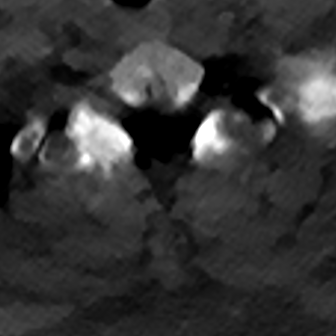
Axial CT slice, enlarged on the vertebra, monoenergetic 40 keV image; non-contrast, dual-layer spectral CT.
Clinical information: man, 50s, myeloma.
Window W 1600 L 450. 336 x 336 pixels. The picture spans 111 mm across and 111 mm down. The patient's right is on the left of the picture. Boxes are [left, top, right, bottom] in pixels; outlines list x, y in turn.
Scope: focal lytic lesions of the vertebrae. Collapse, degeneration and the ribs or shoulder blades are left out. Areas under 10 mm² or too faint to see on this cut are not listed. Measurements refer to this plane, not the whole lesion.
Cervical and thoracic spine.
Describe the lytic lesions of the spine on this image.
No focal lytic lesion is marked on this image.